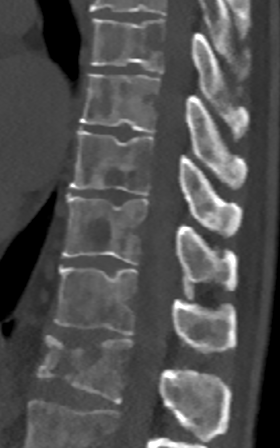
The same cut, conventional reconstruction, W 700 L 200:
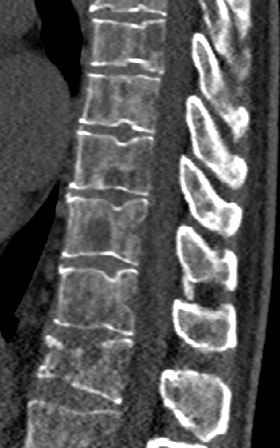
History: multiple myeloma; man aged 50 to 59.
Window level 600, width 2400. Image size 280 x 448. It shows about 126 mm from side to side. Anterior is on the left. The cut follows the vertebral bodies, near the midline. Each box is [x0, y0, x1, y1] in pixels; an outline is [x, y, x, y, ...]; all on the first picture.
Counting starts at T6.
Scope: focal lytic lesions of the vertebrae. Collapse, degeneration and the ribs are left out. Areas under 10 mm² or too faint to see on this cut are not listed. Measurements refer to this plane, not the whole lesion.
First image: spine CT, sagittal reformat, 40 keV virtual monoenergetic image; non-contrast, dual-layer spectral CT.
The image shows T6 to L2.
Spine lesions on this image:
| Finding | Size | Location |
|---|---|---|
| focal lytic lesion | partly shown | [205, 0, 218, 21] |
| focal lytic lesion | 16 mm | outline [152, 24, 156, 24, 157, 27, 161, 29, 161, 40, 163, 44, 160, 49, 150, 50, 148, 57, 144, 57, 144, 54, 147, 52, 147, 34, 151, 31, 148, 27] |
| focal lytic lesion | 7 mm | [84, 167, 90, 182] |
| focal lytic lesion | 25 mm | outline [142, 151, 148, 151, 150, 155, 150, 184, 147, 183, 142, 188, 138, 187, 132, 190, 129, 189, 127, 183, 124, 185, 115, 185, 113, 188, 105, 185, 104, 176, 111, 167, 115, 167, 127, 174, 136, 167, 133, 162, 137, 154] |
| focal lytic lesion | 16 mm | outline [99, 217, 104, 217, 109, 227, 109, 239, 105, 250, 95, 250, 94, 244, 88, 241, 88, 225, 91, 221] |
| focal lytic lesion | 9 mm | [100, 306, 116, 322] |
| focal lytic lesion | 13 mm | in 2 parts (size of the first), outline [63, 349, 65, 353, 70, 353, 72, 358, 71, 365, 74, 366, 76, 370, 74, 375, 70, 372, 65, 373, 62, 376, 59, 373, 52, 373, 49, 371, 57, 365, 61, 356, 59, 351] and [84, 350, 101, 368] |
| focal lytic lesion | partly shown | in 2 parts, outline [97, 422, 103, 428, 101, 433, 103, 435, 111, 434, 111, 447, 87, 447, 94, 439, 94, 427] and [62, 441, 72, 447] |